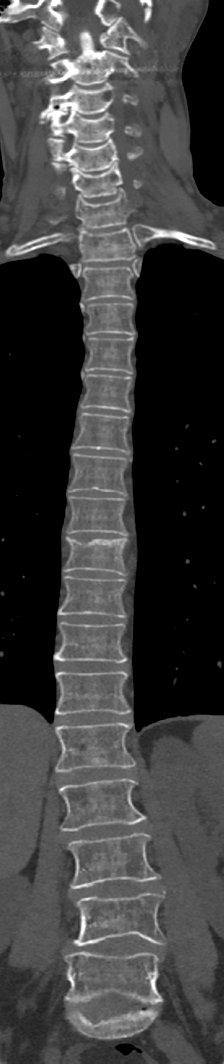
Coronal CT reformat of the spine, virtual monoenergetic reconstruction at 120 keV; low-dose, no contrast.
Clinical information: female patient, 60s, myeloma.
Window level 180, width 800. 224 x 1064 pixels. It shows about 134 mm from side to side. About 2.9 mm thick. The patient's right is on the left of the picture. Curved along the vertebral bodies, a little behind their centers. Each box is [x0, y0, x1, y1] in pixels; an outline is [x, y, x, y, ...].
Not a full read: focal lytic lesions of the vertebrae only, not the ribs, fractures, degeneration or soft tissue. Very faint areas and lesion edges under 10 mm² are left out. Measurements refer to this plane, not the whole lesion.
Levels shown: C1 to L5.
Spine lesions on this image:
| Finding | Size | Location |
|---|---|---|
| lytic lesion | 7 x 6 mm | [102, 91, 111, 100] |
| lytic lesion | 4 x 3 mm | [111, 174, 116, 179] |
| lytic lesion | 6 x 3 mm | [121, 200, 128, 206] |
| lytic lesion | 7 x 5 mm | [90, 237, 98, 246] |
| lytic lesion | 10 x 6 mm | [114, 233, 129, 243] |
| lytic lesion | 6 x 5 mm | [119, 356, 126, 365] |
| lytic lesion | 5 x 4 mm | [80, 699, 88, 705] |
| lytic lesion | 13 x 7 mm | [79, 847, 90, 868] |
| lytic lesion | 16 x 11 mm | in 2 parts (size of the first), [125, 853, 142, 877] and [121, 841, 132, 852] |
| lytic lesion | 12 x 7 mm | [137, 914, 154, 927] |
| lytic lesion | 10 x 5 mm | [72, 956, 79, 971] |
| lytic lesion | 8 x 6 mm | [75, 981, 84, 992] |